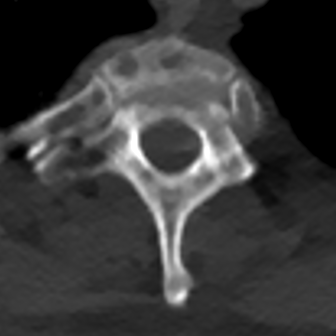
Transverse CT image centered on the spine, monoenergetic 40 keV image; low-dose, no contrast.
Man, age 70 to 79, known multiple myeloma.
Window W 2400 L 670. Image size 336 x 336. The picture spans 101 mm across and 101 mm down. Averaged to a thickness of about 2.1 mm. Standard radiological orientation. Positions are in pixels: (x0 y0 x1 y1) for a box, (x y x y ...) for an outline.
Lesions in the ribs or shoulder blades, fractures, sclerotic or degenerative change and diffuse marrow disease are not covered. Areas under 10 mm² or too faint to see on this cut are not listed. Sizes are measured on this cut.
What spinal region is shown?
Region: thoracic spine.
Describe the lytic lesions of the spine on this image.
- 0.6 x 0.5 cm lytic lesion, at (118 56 137 74).
- 0.7 x 0.4 cm lytic lesion, at (161 53 182 68).